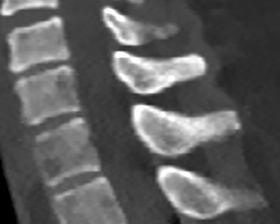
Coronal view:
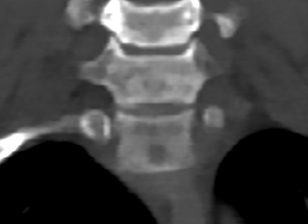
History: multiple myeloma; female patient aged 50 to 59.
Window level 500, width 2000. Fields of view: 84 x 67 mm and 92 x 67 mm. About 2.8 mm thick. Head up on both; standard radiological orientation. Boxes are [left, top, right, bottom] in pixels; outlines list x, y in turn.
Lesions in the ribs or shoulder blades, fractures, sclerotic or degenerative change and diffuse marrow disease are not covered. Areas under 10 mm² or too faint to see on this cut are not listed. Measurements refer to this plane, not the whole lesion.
Sagittal and coronal CT close-ups of one vertebra, virtual monoenergetic reconstruction at 40 keV; low-dose technique without contrast.
The pictures show the cervical and thoracic spine.
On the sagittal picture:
- Osteolytic lesion, 6 x 5 mm, at [42, 159, 61, 176].
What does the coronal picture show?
- Osteolytic lesion, 6 x 3 mm, at [112, 74, 124, 92].
- Osteolytic lesion, 6 x 5 mm, at [149, 145, 164, 162].
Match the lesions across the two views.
The lesion at [42, 159, 61, 176] (sagittal) is the one at [149, 145, 164, 162] (coronal): 6 mm front to back, 5 mm side to side, 5 mm tall.